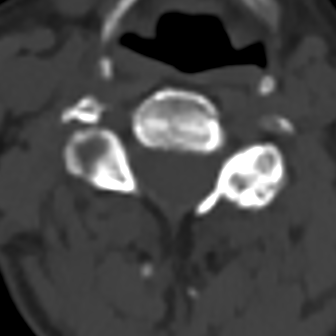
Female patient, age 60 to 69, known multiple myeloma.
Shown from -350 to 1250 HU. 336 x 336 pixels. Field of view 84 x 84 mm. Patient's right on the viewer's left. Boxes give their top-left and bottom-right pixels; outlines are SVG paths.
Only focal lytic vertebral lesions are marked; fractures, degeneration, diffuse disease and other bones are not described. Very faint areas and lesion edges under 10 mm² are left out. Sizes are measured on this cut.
Spine CT, axial close-up, 40 keV virtual monoenergetic image; low-dose technique without contrast.
Cervical spine.
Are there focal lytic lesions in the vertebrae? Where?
No lytic lesion was outlined on this cut.